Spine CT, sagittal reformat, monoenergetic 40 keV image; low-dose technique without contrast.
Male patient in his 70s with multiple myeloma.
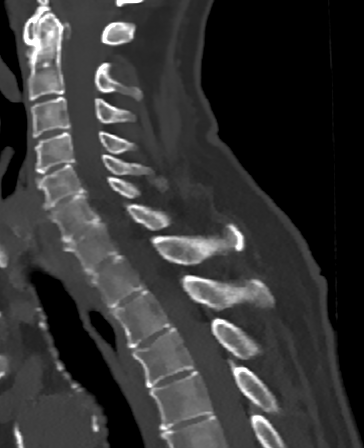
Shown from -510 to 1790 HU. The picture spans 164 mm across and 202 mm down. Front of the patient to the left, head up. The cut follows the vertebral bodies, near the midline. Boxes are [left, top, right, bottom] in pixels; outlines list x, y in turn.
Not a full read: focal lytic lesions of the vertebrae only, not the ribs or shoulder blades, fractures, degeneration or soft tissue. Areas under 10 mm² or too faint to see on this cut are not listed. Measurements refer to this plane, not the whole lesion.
The image shows C1 to T5.
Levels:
C1: [23, 7, 134, 45]
C2: [27, 14, 140, 99]
C3: [31, 98, 134, 136]
C4: [35, 131, 132, 172]
C5: [37, 155, 149, 208]
C6: [51, 178, 166, 243]
C7: [65, 204, 168, 273]
T1: [91, 226, 242, 306]
T2: [114, 276, 273, 346]
T3: [133, 318, 256, 386]
T4: [149, 365, 276, 429]
T5: [161, 415, 285, 447]
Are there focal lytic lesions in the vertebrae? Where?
No lytic lesion is recorded on this cut.